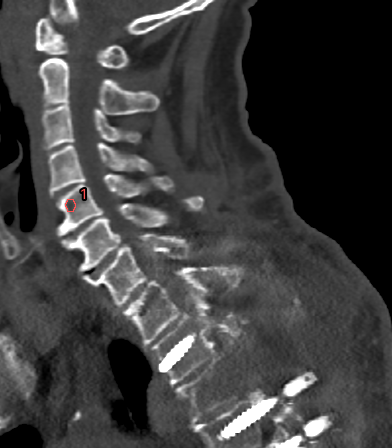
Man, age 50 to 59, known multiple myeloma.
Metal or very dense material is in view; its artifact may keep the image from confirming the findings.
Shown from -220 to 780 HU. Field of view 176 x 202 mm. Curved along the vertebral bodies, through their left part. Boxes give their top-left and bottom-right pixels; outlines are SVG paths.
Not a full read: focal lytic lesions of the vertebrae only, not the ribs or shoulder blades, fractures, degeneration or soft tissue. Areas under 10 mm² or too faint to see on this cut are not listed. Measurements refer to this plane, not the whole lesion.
Spine CT, sagittal reformat, conventional reconstruction; non-contrast, dual-layer spectral CT.
Levels shown: C1 to T5.
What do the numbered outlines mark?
1. 5 x 4 mm focal osteolytic lesion, at x1=66 y1=200 x2=74 y2=210.